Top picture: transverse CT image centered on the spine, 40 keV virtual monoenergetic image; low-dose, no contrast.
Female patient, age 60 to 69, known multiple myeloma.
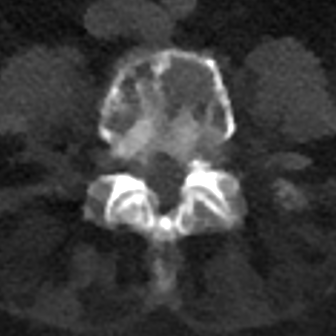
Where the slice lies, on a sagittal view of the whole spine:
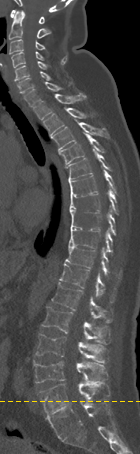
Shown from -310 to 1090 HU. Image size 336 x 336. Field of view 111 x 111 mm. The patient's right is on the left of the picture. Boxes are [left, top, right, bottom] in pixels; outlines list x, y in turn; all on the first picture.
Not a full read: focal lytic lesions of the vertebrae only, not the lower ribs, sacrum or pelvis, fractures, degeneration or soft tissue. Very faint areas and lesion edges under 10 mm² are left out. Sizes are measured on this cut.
Levels in the slice: L4 and L5.
L4 lies at [99, 49, 235, 280].
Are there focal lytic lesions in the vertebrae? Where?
2.5 x 0.9 cm lytic lesion, outline [143, 63, 149, 64, 152, 78, 142, 76, 136, 80, 135, 95, 140, 110, 135, 116, 135, 121, 120, 134, 108, 128, 107, 122, 114, 112, 123, 114, 130, 110, 130, 104, 122, 101, 124, 96, 122, 84, 125, 78, 134, 77, 136, 67].
1.9 x 1.0 cm lytic lesion, outline [178, 63, 188, 63, 200, 73, 184, 90, 181, 104, 176, 109, 175, 116, 170, 118, 168, 116, 170, 100, 178, 94, 179, 90, 174, 85, 166, 83, 165, 75].
0.7 x 0.4 cm lytic lesion, at [213, 106, 224, 127].